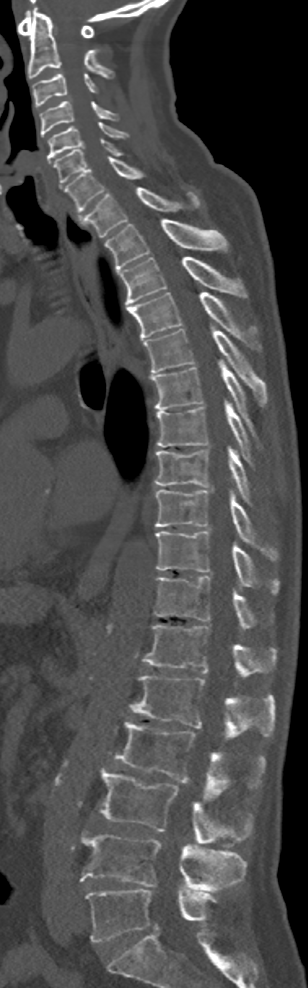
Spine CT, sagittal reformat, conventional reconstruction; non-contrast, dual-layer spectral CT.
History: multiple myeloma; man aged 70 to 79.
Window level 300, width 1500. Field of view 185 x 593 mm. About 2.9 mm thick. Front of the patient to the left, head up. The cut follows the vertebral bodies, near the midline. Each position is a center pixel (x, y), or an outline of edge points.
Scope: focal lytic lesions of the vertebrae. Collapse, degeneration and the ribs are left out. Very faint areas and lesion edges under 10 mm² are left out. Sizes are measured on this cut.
Levels shown: C1 to L5.
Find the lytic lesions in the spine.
[{"label": "osteolytic lesion", "size": "5 by 3 mm", "location": "center (57, 146)"},
{"label": "osteolytic lesion", "size": "7 by 3 mm", "location": "center (64, 171)"},
{"label": "osteolytic lesion", "size": "6 by 3 mm", "location": "center (188, 394)"},
{"label": "osteolytic lesion", "size": "6 by 4 mm", "location": "center (193, 382)"},
{"label": "osteolytic lesion", "size": "6 by 4 mm", "location": "center (167, 465)"},
{"label": "osteolytic lesion", "size": "4 by 3 mm", "location": "center (191, 460)"},
{"label": "osteolytic lesion", "size": "8 by 3 mm", "location": "center (186, 514)"},
{"label": "osteolytic lesion", "size": "13 by 10 mm", "location": "center (145, 743)", "density": "attenuation near -10 HU"},
{"label": "osteolytic lesion", "size": "8 by 5 mm", "location": "center (145, 863)"},
{"label": "osteolytic lesion", "size": "5 by 3 mm", "location": "center (147, 848)"}]